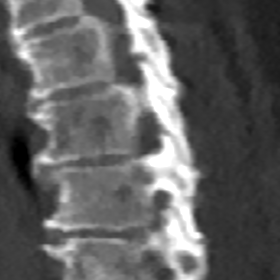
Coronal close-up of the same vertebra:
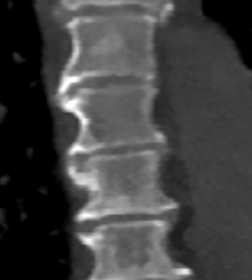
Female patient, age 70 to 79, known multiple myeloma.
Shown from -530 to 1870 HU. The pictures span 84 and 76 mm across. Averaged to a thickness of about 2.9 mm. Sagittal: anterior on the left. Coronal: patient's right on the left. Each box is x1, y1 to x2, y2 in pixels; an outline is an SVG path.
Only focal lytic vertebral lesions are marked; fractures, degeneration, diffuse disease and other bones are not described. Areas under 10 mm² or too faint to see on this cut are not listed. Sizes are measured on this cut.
Two enlarged CT reformats of a vertebra, sagittal then coronal, 40 keV virtual monoenergetic image; low-dose technique without contrast.
Region: thoracic spine.
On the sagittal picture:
7 mm focal lytic lesion, at x1=73 y1=48 x2=94 y2=63.
9 mm focal lytic lesion, at x1=56 y1=121 x2=68 y2=149.
8 mm focal lytic lesion, at x1=92 y1=116 x2=111 y2=140.
5 mm focal lytic lesion, at x1=115 y1=185 x2=130 y2=201.
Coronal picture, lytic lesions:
7 mm focal lytic lesion, at x1=89 y1=114 x2=103 y2=137.
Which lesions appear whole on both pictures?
The lesion at x1=56 y1=121 x2=68 y2=149 (sagittal) is the one at x1=89 y1=114 x2=103 y2=137 (coronal): 4 mm front to back, 4 mm side to side, 8 mm tall.